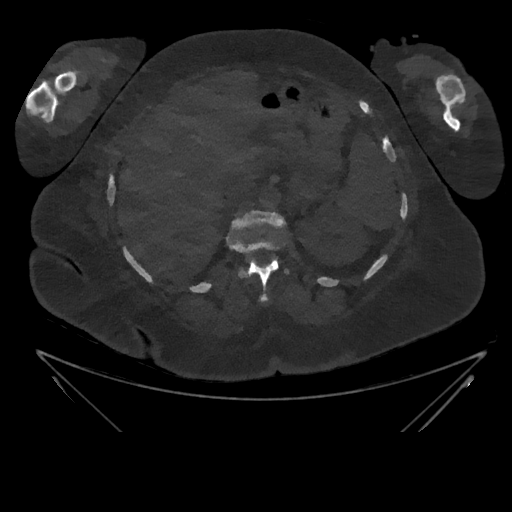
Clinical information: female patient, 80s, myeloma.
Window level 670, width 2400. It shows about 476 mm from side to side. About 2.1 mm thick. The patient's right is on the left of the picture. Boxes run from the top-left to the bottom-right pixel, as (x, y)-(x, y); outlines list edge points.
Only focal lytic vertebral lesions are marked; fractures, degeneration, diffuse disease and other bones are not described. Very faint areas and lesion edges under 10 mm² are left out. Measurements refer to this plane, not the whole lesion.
Axial CT slice of the trunk, 40 keV virtual monoenergetic image; low-dose, no contrast.
The slice lies in the lumbar spine.
Recorded lesions:
No lytic lesion is recorded on this cut.